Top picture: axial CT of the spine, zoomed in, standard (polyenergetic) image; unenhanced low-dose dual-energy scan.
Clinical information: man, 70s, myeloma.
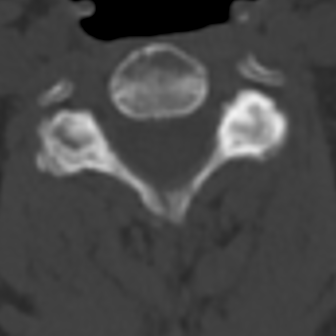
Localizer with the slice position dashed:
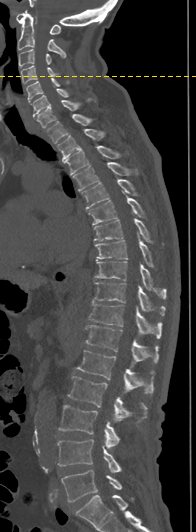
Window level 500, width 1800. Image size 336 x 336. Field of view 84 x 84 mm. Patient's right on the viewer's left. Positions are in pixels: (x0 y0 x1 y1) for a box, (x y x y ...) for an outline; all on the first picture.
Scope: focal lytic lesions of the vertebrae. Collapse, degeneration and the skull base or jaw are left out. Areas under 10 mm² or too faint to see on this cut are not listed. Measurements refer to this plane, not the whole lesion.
Levels in the slice: C4 and C5.
Vertebra: (37 43 286 214).
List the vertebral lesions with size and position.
10 by 4 mm lytic lesion, at (151 51 188 70).
Total: one lytic lesion.